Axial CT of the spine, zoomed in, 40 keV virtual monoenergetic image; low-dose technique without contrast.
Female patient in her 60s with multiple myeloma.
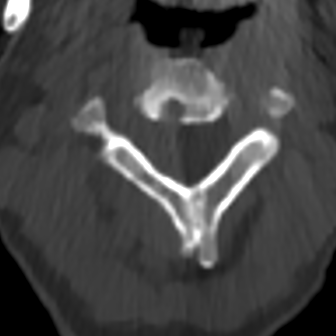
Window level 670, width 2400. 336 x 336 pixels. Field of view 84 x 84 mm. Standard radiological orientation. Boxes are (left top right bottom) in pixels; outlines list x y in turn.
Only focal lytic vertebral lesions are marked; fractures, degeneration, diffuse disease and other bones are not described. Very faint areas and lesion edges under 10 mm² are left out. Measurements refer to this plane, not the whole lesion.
The slice passes through C2.
Lesions:
[{"label": "lytic lesion", "size": "0.6 x 0.5 cm", "location": "(165 100 185 120)"}]